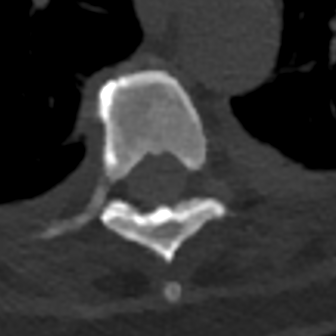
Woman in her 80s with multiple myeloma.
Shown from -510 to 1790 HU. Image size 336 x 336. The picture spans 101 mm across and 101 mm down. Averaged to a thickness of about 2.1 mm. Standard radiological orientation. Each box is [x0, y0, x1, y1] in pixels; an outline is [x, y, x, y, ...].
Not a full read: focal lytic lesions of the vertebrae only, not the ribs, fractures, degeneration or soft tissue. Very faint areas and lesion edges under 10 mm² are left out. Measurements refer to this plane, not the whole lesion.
Spine CT, axial close-up, 40 keV virtual monoenergetic image; low-dose, no contrast.
Thoracic spine.
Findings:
No lytic lesion is recorded on this cut.